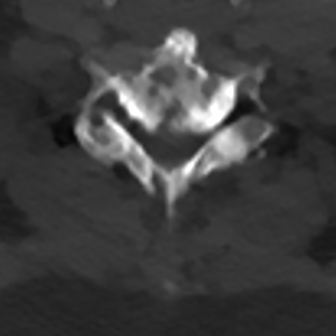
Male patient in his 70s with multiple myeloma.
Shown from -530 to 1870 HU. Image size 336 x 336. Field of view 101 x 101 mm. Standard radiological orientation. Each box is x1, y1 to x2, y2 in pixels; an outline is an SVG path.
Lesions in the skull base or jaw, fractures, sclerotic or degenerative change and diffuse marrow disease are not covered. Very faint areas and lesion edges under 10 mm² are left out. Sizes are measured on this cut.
Spine CT, axial close-up, virtual monoenergetic reconstruction at 40 keV; low-dose, no contrast.
Cervical spine.
Spine lesions on this image:
Osteolytic lesion, 7 x 6 mm, outline M164 67L174 69L170 85L153 79V74Z. 6 x 4 mm osteolytic lesion, at x1=201 y1=80 x2=216 y2=95.
Total: two osteolytic lesions. Largest: 7 x 6 mm.